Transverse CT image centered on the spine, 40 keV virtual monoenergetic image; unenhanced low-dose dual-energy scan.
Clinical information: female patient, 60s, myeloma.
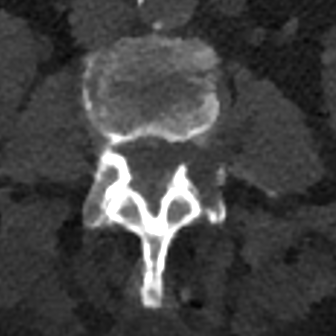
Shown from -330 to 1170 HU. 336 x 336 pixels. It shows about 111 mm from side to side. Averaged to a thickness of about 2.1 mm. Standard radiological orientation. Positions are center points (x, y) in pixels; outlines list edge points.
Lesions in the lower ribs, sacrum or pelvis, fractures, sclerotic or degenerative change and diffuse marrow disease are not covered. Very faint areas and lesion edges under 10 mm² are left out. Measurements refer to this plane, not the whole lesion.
Lumbar spine.
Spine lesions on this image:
No lytic lesion is recorded on this cut.